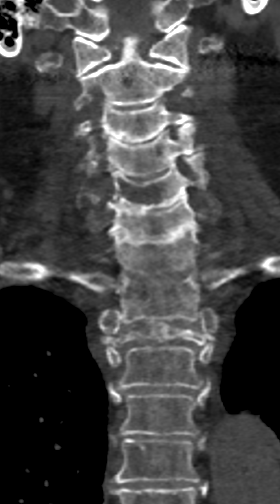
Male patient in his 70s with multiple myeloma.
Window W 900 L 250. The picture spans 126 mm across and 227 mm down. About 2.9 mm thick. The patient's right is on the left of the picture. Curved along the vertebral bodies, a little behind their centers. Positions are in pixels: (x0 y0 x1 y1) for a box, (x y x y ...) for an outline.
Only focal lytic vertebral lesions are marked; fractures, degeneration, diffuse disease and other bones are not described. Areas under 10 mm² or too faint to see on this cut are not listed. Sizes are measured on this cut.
Coronal CT reformat of the spine, conventional image; non-contrast, dual-layer spectral CT.
Levels shown: C1 to T6.
Vertebrae:
C1: (35 25 223 76)
C2: (74 39 192 108)
C3: (74 102 192 142)
C4: (81 123 200 175)
C5: (113 156 208 207)
C6: (90 192 214 239)
C7: (109 225 199 274)
T1: (117 271 199 321)
T2: (116 318 207 342)
T3: (119 347 201 388)
T4: (120 394 197 435)
T5: (115 440 197 482)
T6: (115 488 195 503)
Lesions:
- Focal lytic lesion, 6 by 4 mm, at (122 77 132 87).
- Focal lytic lesion, 20 by 10 mm, at (119 181 162 202); attenuation near 30 HU.
- Focal lytic lesion, 14 by 7 mm, at (128 446 142 475); attenuation near 50 HU.